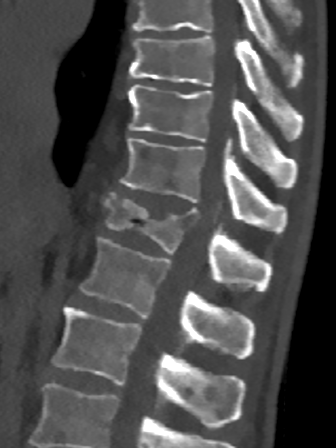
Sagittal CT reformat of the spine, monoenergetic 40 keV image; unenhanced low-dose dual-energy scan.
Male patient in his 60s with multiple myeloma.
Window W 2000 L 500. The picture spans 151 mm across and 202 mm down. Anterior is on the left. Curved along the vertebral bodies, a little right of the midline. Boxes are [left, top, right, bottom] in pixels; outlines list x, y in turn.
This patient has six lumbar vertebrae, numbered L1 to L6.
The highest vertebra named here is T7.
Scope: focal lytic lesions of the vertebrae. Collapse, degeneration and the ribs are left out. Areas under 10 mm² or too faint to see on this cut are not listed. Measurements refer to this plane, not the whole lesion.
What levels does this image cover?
The image shows T7 to L3.
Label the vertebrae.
T7: [269, 0, 299, 23]; T8: [133, 0, 301, 84]; T9: [129, 36, 301, 139]; T10: [128, 84, 295, 187]; T11: [121, 138, 287, 231]; T12: [104, 193, 270, 290]; L1: [80, 238, 253, 358]; L2: [53, 308, 244, 427]; L3: [30, 385, 234, 447]
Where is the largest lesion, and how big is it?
Focal lytic lesion, 0.8 x 0.5 cm, at [163, 179, 178, 190].
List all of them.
- Focal lytic lesion, 0.6 x 0.4 cm, at [140, 147, 149, 159].
- Focal lytic lesion, 0.8 x 0.5 cm, at [163, 179, 178, 190].
- Focal lytic lesion, 0.6 x 0.5 cm, at [53, 432, 65, 442].